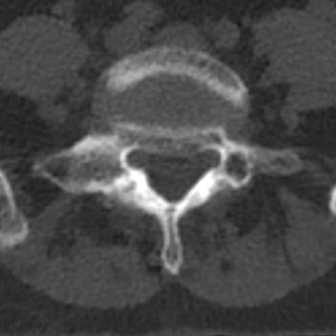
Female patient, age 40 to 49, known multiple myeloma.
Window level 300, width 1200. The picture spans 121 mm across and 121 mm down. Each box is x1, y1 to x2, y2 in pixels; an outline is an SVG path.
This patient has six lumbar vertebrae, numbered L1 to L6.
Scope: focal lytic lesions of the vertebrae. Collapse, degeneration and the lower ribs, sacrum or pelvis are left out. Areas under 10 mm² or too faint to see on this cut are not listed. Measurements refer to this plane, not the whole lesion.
Axial CT slice, enlarged on the vertebra, 80 keV virtual monoenergetic image; unenhanced low-dose dual-energy scan.
Region: lumbar spine.
The vertebra's cross-section is at x1=34 y1=122 x2=301 y2=270.
Recorded lesions:
7 mm focal lytic lesion, at x1=47 y1=164 x2=65 y2=178.
In all, one focal lytic lesion on this image.